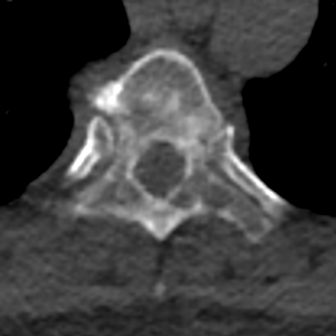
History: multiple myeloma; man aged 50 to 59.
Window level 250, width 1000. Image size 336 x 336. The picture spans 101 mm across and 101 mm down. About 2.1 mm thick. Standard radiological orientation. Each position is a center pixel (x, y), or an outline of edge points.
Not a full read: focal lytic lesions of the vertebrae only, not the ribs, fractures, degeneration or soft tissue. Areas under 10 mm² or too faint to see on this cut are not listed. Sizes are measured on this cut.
Spine CT, axial close-up, standard (polyenergetic) image; low-dose technique without contrast.
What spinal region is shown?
Region: thoracic spine.
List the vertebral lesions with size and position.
No lytic lesion is recorded on this cut.